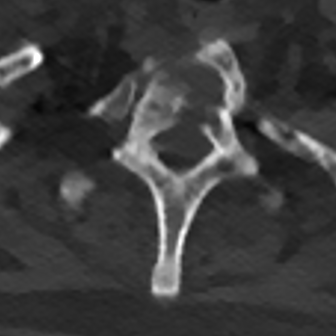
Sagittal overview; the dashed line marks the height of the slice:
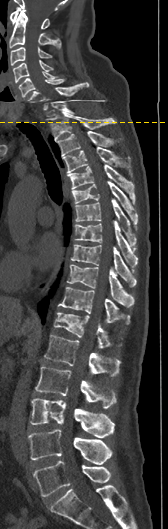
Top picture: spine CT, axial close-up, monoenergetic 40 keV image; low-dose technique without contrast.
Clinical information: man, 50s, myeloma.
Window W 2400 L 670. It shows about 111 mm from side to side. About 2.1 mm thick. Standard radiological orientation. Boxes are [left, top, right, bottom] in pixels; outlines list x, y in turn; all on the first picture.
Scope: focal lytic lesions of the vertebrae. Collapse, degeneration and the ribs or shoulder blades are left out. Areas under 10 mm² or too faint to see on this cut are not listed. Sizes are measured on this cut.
Levels in the slice: T1, T2 and T3.
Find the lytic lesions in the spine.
Focal osteolytic lesion, 18 x 14 mm, outline [217, 84, 222, 93, 222, 101, 207, 109, 218, 118, 219, 128, 215, 131, 208, 123, 181, 122, 179, 113, 187, 105, 188, 89, 191, 86].